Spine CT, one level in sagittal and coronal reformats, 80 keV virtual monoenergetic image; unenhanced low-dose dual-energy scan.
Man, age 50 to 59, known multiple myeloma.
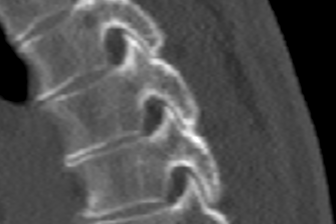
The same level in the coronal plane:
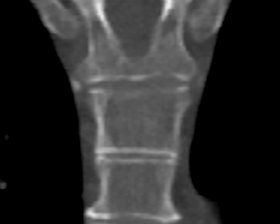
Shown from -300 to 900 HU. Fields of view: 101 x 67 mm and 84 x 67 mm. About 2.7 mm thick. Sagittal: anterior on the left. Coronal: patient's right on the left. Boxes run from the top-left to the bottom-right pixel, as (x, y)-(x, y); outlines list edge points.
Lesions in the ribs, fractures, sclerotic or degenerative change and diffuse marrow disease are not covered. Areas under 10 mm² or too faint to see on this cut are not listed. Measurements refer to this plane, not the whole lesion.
Thoracic spine.
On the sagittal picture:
| Finding | Size | Location |
|---|---|---|
| focal osteolytic lesion | partly visible | (0, 0)-(19, 16) |
| focal osteolytic lesion | 6 x 4 mm | (83, 11)-(99, 27) |
| focal osteolytic lesion | 7 x 5 mm | (80, 105)-(97, 128) |
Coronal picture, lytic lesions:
| Finding | Size | Location |
|---|---|---|
| focal osteolytic lesion | 8 x 4 mm | (161, 15)-(176, 36) |
| focal osteolytic lesion | 7 x 3 mm | (162, 109)-(173, 132) |
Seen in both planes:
Sagittal (83, 11)-(99, 27) matches coronal (161, 15)-(176, 36); AP 5 mm, transverse 5 mm, craniocaudal 6 mm.
Sagittal (80, 105)-(97, 128) matches coronal (162, 109)-(173, 132); AP 5 mm, transverse 3 mm, craniocaudal 7 mm.